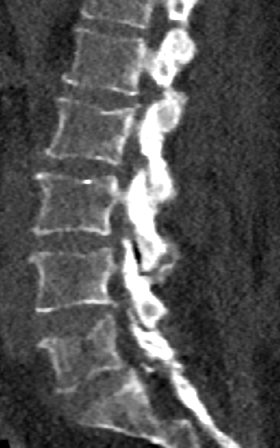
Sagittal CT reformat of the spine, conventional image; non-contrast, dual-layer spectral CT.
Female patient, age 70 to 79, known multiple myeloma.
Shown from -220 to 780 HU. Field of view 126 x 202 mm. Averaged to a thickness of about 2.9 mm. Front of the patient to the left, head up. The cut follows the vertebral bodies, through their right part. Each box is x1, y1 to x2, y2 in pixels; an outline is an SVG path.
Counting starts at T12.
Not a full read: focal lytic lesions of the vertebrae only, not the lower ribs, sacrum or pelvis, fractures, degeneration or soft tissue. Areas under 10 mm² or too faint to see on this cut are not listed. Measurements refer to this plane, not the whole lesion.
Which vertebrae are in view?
Vertebrae in view: T12 to L5.
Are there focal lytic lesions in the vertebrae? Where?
Focal osteolytic lesion, 8 x 6 mm, at x1=95 y1=188 x2=108 y2=205.
Focal osteolytic lesion, 10 x 6 mm, at x1=78 y1=340 x2=93 y2=356.